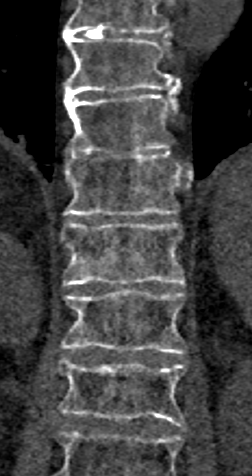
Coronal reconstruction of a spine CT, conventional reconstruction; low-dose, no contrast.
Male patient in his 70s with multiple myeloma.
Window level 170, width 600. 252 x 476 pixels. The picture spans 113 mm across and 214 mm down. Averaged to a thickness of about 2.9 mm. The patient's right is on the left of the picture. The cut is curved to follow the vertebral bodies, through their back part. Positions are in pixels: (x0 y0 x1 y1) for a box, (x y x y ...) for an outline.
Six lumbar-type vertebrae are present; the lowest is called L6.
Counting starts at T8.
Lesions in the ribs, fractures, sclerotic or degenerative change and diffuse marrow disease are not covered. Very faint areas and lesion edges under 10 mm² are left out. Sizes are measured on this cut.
The image shows T8 to L3.
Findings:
[{"label": "focal lytic lesion", "size": "0.8 x 0.6 cm", "location": "seen as 2 separate areas, of which the first was measured, (89 50 102 64) and (91 107 103 124)"},
{"label": "focal lytic lesion", "size": "1.1 x 0.9 cm", "location": "(83 167 107 187)"},
{"label": "focal lytic lesion", "size": "1.6 x 0.7 cm", "location": "(112 179 129 210)"},
{"label": "focal lytic lesion", "size": "0.6 x 0.4 cm", "location": "(65 228 75 239)"},
{"label": "focal lytic lesion", "size": "0.7 x 0.6 cm", "location": "(86 301 99 313)"},
{"label": "focal lytic lesion", "size": "1.0 x 0.5 cm", "location": "(146 325 164 340)"},
{"label": "focal lytic lesion", "size": "1.3 x 1.0 cm", "location": "(82 373 106 396)"},
{"label": "focal lytic lesion", "size": "0.8 x 0.4 cm", "location": "(150 379 168 387)"},
{"label": "focal lytic lesion", "size": "1.4 x 1.1 cm", "location": "outline (158 445 164 445 167 450 164 457 169 462 169 468 165 472 163 472 161 465 154 460 141 460 143 454 149 453 155 455 158 450)"}]